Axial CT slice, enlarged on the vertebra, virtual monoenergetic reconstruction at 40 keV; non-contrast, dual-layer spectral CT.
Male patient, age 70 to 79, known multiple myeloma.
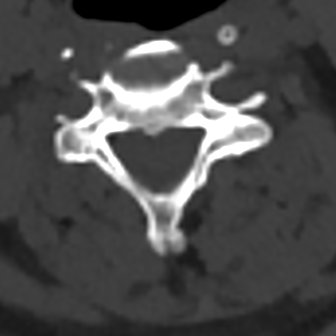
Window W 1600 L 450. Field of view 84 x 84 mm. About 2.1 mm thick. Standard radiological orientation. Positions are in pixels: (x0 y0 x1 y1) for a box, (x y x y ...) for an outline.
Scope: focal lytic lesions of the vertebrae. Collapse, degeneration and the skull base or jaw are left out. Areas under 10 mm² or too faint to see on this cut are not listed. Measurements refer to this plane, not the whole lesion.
The slice lies in the cervical spine.
The vertebra's cross-section is at (54 65 271 251).
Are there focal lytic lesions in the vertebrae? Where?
No lytic lesion is recorded on this cut.